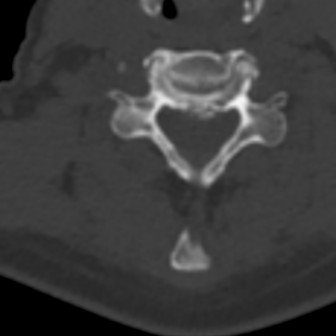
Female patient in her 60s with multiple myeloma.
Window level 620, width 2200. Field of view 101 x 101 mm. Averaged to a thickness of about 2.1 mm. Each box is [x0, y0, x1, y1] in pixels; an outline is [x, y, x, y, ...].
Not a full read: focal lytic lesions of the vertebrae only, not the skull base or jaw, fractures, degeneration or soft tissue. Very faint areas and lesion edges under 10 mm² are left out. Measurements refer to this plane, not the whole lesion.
Axial CT of the spine, zoomed in, standard (polyenergetic) image; low-dose, no contrast.
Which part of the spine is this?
Cervical spine.
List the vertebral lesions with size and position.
No lytic lesion is recorded on this cut.